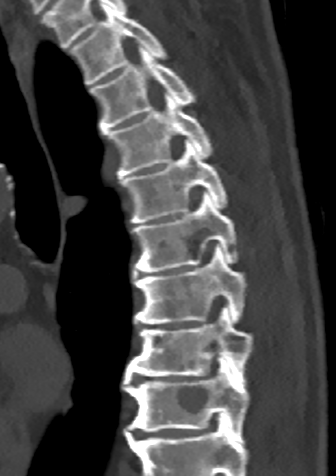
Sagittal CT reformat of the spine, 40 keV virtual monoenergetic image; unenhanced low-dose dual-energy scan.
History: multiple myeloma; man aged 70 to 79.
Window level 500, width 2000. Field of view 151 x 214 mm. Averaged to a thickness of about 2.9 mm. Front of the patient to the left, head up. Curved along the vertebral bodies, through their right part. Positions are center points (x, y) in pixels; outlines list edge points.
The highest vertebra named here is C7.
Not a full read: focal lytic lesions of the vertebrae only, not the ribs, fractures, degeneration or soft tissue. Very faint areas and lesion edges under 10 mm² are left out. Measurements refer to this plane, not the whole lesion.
Vertebrae in view: C7 to T10.
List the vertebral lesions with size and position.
- 1.6 x 1.0 cm focal osteolytic lesion, outline (201, 228) (207, 228) (215, 233) (209, 234) (201, 241) (198, 247) (200, 252) (195, 259) (192, 259) (192, 255) (189, 252) (184, 238).
- 1.4 x 1.3 cm focal osteolytic lesion, at center (192, 399).